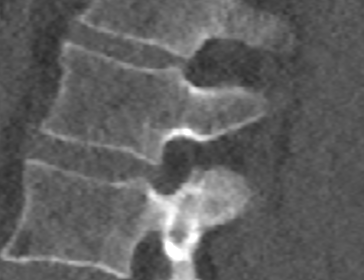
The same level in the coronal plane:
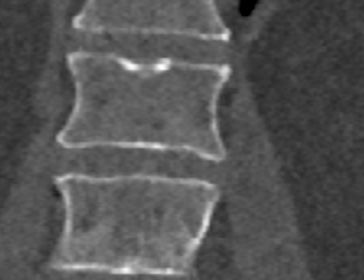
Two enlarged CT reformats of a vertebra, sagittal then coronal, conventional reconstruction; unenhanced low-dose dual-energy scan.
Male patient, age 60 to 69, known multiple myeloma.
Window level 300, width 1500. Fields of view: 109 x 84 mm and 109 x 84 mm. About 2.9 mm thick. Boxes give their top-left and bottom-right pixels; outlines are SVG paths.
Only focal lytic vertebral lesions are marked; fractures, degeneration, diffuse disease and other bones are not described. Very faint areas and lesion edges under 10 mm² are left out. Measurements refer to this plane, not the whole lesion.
The pictures show the thoracic and lumbar spine.
The pictures are centered on L1. Also in view: T12 and L2.
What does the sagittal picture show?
5 mm focal osteolytic lesion, at x1=110 y1=97 x2=126 y2=110.
8 mm focal osteolytic lesion, at x1=13 y1=231 x2=31 y2=254.
6 mm focal osteolytic lesion, at x1=81 y1=237 x2=100 y2=254.
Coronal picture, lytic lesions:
5 mm focal osteolytic lesion, at x1=94 y1=92 x2=107 y2=105.
6 mm focal osteolytic lesion, at x1=154 y1=205 x2=163 y2=223.
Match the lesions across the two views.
Sagittal x1=110 y1=97 x2=126 y2=110 matches coronal x1=94 y1=92 x2=107 y2=105; AP 5 mm, transverse 4 mm, craniocaudal 4 mm.